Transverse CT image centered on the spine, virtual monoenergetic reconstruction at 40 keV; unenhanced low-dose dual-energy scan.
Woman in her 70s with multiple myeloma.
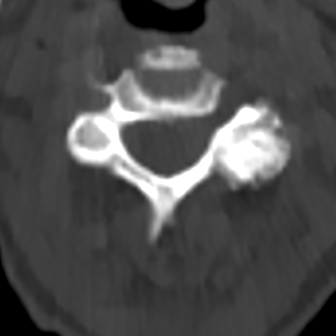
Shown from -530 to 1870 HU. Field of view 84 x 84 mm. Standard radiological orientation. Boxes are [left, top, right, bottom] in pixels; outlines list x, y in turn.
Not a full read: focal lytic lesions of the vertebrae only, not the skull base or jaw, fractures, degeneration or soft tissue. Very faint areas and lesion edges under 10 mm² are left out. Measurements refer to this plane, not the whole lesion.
Cervical spine.
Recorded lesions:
No focal lytic lesion is marked on this image.